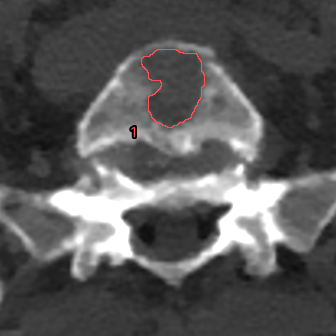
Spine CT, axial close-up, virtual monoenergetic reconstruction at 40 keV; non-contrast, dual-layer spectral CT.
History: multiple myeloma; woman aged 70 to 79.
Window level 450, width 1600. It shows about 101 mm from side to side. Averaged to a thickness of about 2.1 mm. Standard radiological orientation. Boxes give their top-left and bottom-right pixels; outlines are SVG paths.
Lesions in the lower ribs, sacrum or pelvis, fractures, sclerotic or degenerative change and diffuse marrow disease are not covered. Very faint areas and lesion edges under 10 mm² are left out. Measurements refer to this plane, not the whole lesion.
Region: lumbar spine.
The vertebra's cross-section is at x1=77 y1=40 x2=265 y2=157.
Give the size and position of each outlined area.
1. 23 mm lytic lesion, outline M158 50L195 54L203 75L200 96L190 116L171 126L157 121L149 110V97L161 88L162 82L149 77L142 59Z.